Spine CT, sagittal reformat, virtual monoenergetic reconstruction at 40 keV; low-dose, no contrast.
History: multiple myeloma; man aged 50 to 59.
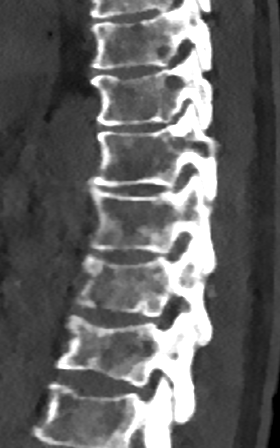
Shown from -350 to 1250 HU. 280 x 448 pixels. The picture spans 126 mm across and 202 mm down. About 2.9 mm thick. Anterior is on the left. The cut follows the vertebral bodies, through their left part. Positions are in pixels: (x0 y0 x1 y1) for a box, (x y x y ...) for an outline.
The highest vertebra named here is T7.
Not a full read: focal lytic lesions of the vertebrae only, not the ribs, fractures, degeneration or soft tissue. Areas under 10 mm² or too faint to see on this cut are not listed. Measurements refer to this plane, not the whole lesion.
Levels shown: T7 to L2.
Vertebrae:
T7: (92 0 210 16); T8: (92 0 212 69); T9: (92 52 212 128); T10: (94 105 216 200); T11: (92 176 214 271); T12: (77 239 210 341); L1: (56 313 197 421); L2: (33 380 169 447)
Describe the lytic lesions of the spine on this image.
4 mm focal osteolytic lesion, at (102 2 109 10). 21 mm focal osteolytic lesion, outline (135 24 140 24 142 27 141 33 146 38 146 43 137 44 136 46 138 49 136 51 125 52 127 55 133 57 126 57 124 61 113 62 109 56 105 54 107 43 109 42 114 45 117 38 116 33 121 32 120 28 130 27). Focal osteolytic lesion, 14 mm, seen as 3 separate areas, of which the first was measured, outline (119 83 133 88 134 91 138 93 133 100 133 107 125 114 122 114 117 107 115 103 115 94 112 90 112 88), outline (171 76 178 77 182 81 182 85 173 91 174 102 172 104 162 103 162 93 160 90 168 88 166 79) and (139 107 157 119). 32 mm focal osteolytic lesion, seen as 2 separate areas, of which the first was measured, outline (148 137 160 138 166 151 174 154 167 168 156 169 150 176 135 180 107 178 107 168 119 162 116 145 123 145 129 149 138 138) and (105 137 123 141). 30 mm focal osteolytic lesion, outline (108 198 118 201 147 201 149 209 162 209 167 206 168 214 163 218 162 224 139 225 131 236 125 236 122 227 117 225 119 220 105 208 103 202). Focal osteolytic lesion, 27 mm, outline (104 265 112 269 114 273 121 272 124 269 141 269 143 270 142 272 145 278 139 280 131 276 129 279 134 284 133 288 127 288 127 282 117 279 113 279 110 282 112 286 106 287 105 289 97 288 95 296 97 298 105 299 101 306 97 306 88 294 94 284 93 279 102 274). 23 mm focal osteolytic lesion, outline (117 332 135 333 134 340 136 342 150 341 152 352 148 356 142 356 140 352 143 350 143 346 139 344 138 352 133 352 131 356 123 358 122 361 104 362 102 359 102 350 109 347 111 344 111 335). Focal osteolytic lesion, 21 mm, seen as 2 separate areas, of which the first was measured, outline (61 396 70 396 78 399 79 405 70 410 72 415 66 427 61 430 66 434 66 438 64 440 56 440 46 432 46 429 53 421 65 414 58 409) and outline (120 400 123 400 125 405 121 408 123 417 118 426 109 435 103 432 100 433 105 429 105 425 99 423 99 419 103 415 103 407 107 403 106 401 118 404).
In all, eight focal osteolytic lesions on this image. The largest measures 32 mm.